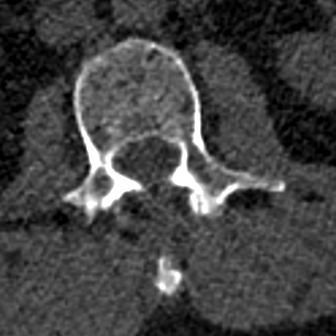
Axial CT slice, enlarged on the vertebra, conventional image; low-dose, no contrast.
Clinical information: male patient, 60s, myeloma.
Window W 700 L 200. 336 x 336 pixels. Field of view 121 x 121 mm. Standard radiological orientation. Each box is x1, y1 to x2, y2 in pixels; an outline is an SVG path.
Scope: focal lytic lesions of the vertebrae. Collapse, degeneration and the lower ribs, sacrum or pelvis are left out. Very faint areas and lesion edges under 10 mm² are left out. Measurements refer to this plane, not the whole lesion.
The slice lies in the lumbar spine.
The slice cuts parts of L1 and L2.
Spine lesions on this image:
Focal lytic lesion, 8 mm, at x1=177 y1=94 x2=192 y2=116.
Summary: one focal lytic lesion.